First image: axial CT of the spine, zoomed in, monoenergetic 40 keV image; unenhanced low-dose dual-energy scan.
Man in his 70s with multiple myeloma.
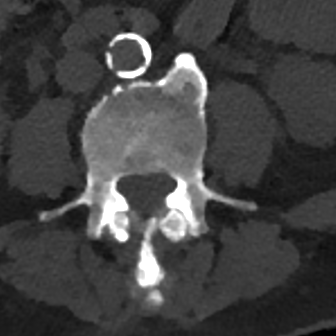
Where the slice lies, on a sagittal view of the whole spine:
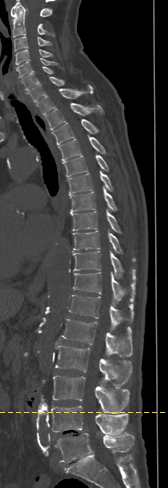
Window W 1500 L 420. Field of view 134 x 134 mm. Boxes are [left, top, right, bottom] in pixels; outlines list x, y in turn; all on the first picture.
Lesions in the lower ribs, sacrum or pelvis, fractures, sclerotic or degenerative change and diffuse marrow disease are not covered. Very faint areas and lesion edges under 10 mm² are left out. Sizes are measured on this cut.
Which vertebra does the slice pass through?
The slice cuts parts of L3 and L4.
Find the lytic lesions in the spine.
No focal lytic lesion is marked on this image.